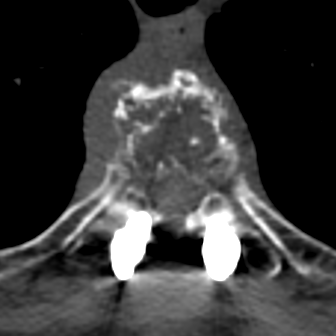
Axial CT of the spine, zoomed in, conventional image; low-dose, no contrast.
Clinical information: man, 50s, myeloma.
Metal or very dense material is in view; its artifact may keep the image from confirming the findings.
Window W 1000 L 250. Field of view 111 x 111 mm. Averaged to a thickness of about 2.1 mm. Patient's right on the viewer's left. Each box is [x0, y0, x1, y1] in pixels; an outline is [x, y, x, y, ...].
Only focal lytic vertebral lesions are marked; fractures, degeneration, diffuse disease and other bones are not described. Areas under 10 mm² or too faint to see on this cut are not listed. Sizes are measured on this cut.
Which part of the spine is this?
Region: thoracic spine.
The slice cuts parts of T3 and T4.
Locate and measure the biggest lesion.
- Lytic lesion, 26 x 23 mm, outline [188, 99, 196, 99, 200, 103, 205, 111, 200, 117, 212, 127, 215, 136, 215, 147, 209, 156, 218, 162, 205, 175, 186, 168, 170, 152, 156, 162, 148, 153, 163, 118, 178, 114, 181, 103].